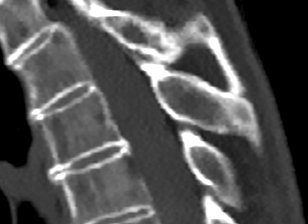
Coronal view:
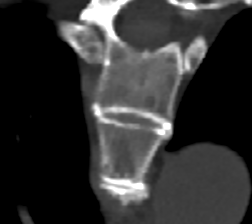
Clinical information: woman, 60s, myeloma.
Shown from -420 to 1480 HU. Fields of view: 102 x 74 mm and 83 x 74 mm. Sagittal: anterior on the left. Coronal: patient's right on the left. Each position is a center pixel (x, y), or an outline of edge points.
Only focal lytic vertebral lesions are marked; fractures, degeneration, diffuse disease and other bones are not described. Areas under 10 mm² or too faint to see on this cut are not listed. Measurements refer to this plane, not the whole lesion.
Spine CT, one level in sagittal and coronal reformats, 40 keV virtual monoenergetic image; non-contrast, dual-layer spectral CT.
The pictures show the thoracic spine.
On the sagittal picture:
Osteolytic lesion, 8 mm, at center (136, 33).
Osteolytic lesion, 14 mm, at center (60, 139).
Osteolytic lesion, 5 mm, at center (132, 165).
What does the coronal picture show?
- Osteolytic lesion, 15 mm, at center (121, 153).
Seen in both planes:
The lesion at center (60, 139) (sagittal) is the one at center (121, 153) (coronal): 5 mm front to back, 5 mm side to side, 15 mm tall.